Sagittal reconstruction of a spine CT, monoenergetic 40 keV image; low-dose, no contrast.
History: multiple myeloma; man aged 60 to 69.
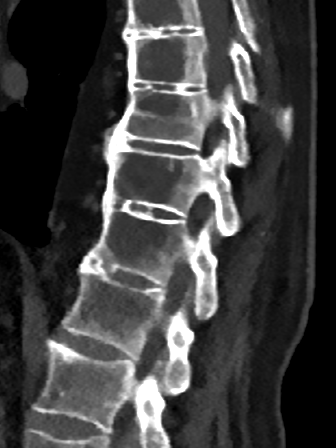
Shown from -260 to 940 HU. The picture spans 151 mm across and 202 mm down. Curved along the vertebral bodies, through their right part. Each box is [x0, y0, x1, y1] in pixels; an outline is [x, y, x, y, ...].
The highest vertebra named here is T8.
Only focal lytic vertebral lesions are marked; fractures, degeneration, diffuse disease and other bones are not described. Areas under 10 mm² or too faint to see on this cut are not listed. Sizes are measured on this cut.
The image shows T8 to L3.
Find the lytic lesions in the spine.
| Label | Size on this cut | Position |
|---|---|---|
| focal lytic lesion | partly visible | [133, 0, 182, 26] |
| focal lytic lesion | 25 mm | outline [174, 39, 181, 39, 184, 44, 182, 48, 184, 62, 180, 77, 174, 81, 143, 78, 137, 66, 140, 48, 153, 40, 172, 41] |
| focal lytic lesion | 17 mm | [140, 93, 178, 117] |
| focal lytic lesion | 33 mm | outline [125, 153, 166, 157, 169, 159, 167, 169, 170, 172, 174, 170, 175, 160, 182, 161, 182, 174, 171, 185, 167, 202, 155, 203, 136, 195, 125, 198, 118, 194, 114, 180, 118, 178] |
| focal lytic lesion | 28 mm | outline [117, 212, 125, 212, 137, 219, 164, 225, 164, 244, 153, 247, 153, 244, 149, 243, 147, 250, 143, 251, 134, 263, 121, 263, 107, 246, 107, 233] |
| focal lytic lesion | 34 mm | outline [91, 276, 107, 284, 127, 288, 129, 293, 149, 296, 154, 301, 149, 316, 131, 332, 125, 331, 121, 338, 105, 331, 94, 321, 91, 312, 88, 318, 82, 319, 81, 301, 90, 288] |